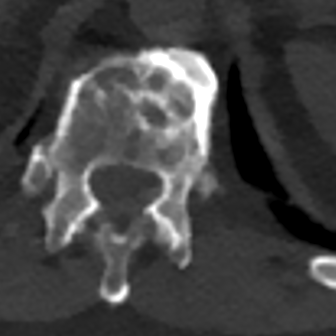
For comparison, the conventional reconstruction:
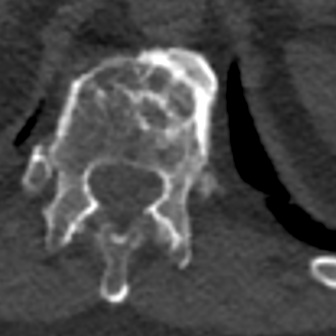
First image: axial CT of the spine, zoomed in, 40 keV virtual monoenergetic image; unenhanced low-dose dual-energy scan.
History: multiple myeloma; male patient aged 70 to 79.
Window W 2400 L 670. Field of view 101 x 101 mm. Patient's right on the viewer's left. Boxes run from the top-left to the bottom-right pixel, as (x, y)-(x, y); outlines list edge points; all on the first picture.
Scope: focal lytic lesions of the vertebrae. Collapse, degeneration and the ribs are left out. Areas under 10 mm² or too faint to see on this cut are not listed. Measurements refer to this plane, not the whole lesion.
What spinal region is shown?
Region: thoracic spine.
Levels in the slice: T11 and T12.
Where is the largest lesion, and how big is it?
No focal lytic lesion is marked on this image.